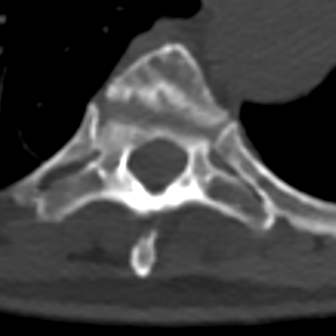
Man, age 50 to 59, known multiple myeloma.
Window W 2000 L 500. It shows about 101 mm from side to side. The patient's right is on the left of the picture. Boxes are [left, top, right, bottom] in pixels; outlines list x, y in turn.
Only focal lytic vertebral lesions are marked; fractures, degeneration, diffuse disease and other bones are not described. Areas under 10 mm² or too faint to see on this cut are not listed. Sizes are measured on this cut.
Transverse CT image centered on the spine, 40 keV virtual monoenergetic image; unenhanced low-dose dual-energy scan.
Thoracic spine.
Levels in the slice: T4 and T5.
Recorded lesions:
[{"label": "focal lytic lesion", "size": "16 mm", "location": "seen as 2 separate areas, of which the first was measured, [148, 50, 190, 92] and [132, 69, 149, 86]"}]